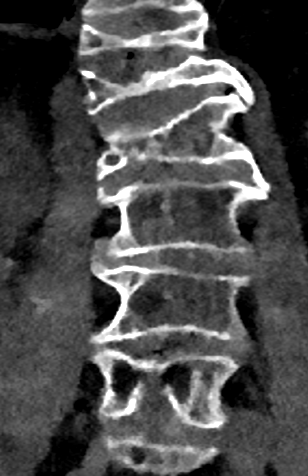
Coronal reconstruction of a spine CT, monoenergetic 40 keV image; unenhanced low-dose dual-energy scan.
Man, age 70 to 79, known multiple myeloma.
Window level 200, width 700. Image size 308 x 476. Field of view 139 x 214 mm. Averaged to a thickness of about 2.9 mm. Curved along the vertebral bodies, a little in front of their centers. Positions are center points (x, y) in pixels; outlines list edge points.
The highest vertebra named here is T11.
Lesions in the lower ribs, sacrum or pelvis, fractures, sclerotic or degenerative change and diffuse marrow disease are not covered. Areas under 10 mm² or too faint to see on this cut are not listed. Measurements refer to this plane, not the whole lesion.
Levels shown: T11 to L5.
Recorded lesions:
Focal lytic lesion, 5 x 4 mm, at center (95, 42).
Focal lytic lesion, 8 x 4 mm, at center (94, 85).
Focal lytic lesion, 6 x 4 mm, at center (112, 160).
Focal lytic lesion, 6 x 5 mm, at center (140, 145).
Focal lytic lesion, 11 x 7 mm, seen as 3 separate areas, of which the first was measured, center (203, 143), center (199, 115) and center (174, 140).
Focal lytic lesion, 49 x 24 mm, outline (224, 189) (231, 192) (231, 199) (218, 207) (225, 210) (226, 226) (233, 235) (229, 242) (192, 239) (148, 242) (140, 238) (139, 232) (152, 228) (134, 227) (134, 219) (128, 214) (130, 204) (138, 198) (149, 204) (157, 194) (162, 199) (161, 216) (145, 221) (155, 223) (157, 228) (175, 229) (181, 224) (179, 216) (170, 213) (171, 210) (178, 204) (198, 204) (195, 198) (174, 200) (169, 197) (198, 192) (217, 196).
Focal lytic lesion, 24 x 17 mm, outline (160, 275) (163, 276) (161, 295) (165, 302) (159, 313) (164, 317) (158, 317) (156, 320) (163, 322) (156, 326) (147, 326) (141, 322) (143, 318) (128, 306) (128, 301) (130, 295) (145, 282) (156, 279).
Focal lytic lesion, 20 x 16 mm, seen as 3 separate areas, of which the first was measured, center (128, 381), center (175, 381) and center (195, 414).
Focal lytic lesion, 7 x 4 mm, at center (207, 378).